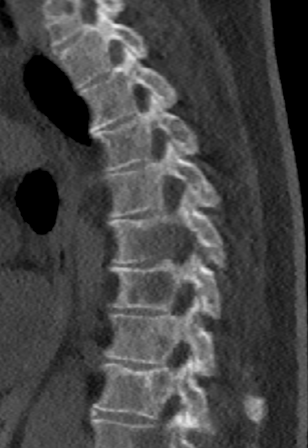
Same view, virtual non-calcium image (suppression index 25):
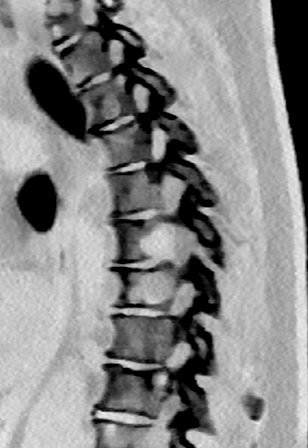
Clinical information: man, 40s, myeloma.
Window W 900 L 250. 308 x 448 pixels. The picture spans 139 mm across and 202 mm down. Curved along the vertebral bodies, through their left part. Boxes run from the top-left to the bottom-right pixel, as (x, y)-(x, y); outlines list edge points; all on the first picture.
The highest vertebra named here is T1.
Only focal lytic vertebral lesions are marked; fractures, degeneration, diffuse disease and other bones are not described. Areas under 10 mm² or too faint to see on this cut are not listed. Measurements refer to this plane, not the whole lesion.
Top picture: sagittal reconstruction of a spine CT, virtual monoenergetic reconstruction at 120 keV; unenhanced low-dose dual-energy scan.
Vertebrae in view: T1 to T10.
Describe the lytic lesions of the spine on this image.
5 x 3 mm focal lytic lesion, at (52, 26)-(59, 36). 5 x 4 mm focal lytic lesion, at (62, 2)-(72, 12). Focal lytic lesion, 11 x 7 mm, in 2 parts (size of the first), (129, 179)-(146, 199) and (150, 185)-(157, 194). Focal lytic lesion, 17 x 11 mm, outline (159, 223) (168, 226) (161, 236) (160, 256) (146, 256) (147, 253) (142, 249) (140, 240) (152, 239) (153, 231) (160, 227) (158, 225). Focal lytic lesion, 20 x 14 mm, at (130, 272)-(170, 302). 10 x 7 mm focal lytic lesion, at (156, 336)-(172, 357). 7 x 6 mm focal lytic lesion, at (154, 372)-(168, 384). 8 x 4 mm focal lytic lesion, at (106, 424)-(114, 439). Partly shown focal lytic lesion, at (130, 428)-(159, 447).
Summary: nine focal lytic lesions.